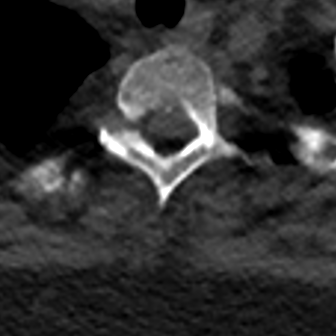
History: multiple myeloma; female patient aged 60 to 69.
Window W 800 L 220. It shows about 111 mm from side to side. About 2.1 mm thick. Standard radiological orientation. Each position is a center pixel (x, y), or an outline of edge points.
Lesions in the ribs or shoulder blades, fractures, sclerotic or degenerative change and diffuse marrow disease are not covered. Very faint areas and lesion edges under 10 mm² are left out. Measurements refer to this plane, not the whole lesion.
Transverse CT image centered on the spine, conventional image; non-contrast, dual-layer spectral CT.
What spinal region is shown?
Thoracic spine.
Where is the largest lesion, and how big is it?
No focal lytic lesion is marked on this image.